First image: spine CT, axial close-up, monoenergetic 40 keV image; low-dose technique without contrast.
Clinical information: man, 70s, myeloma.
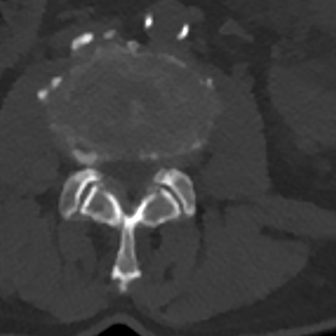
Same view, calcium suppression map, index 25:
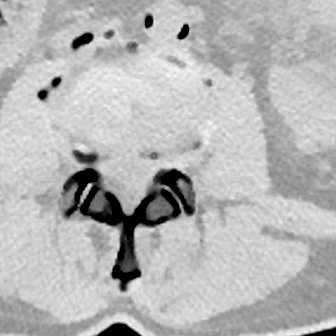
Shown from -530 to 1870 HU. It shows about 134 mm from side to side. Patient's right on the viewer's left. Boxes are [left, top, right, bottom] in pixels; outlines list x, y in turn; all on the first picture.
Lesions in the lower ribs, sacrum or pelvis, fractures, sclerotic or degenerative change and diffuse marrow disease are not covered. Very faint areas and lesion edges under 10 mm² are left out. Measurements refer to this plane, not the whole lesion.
Lumbar spine.
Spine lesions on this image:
No lytic lesion is recorded on this cut.